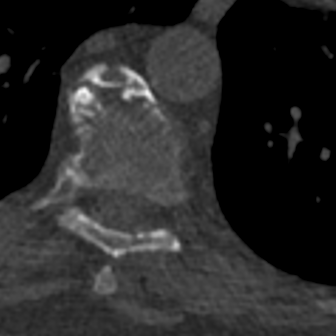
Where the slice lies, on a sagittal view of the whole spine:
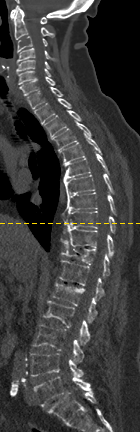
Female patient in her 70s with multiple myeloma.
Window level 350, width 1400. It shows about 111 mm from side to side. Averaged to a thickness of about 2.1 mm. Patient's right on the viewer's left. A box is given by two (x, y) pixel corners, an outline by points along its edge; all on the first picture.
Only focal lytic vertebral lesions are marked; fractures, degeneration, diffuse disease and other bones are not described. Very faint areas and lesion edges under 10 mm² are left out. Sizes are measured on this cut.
Top picture: axial CT of the spine, zoomed in, conventional reconstruction; low-dose, no contrast.
Levels in the slice: T8 and T9.
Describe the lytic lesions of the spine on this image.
Focal lytic lesion, 13 by 5 mm, at (101, 90)-(138, 109).
Total: one focal lytic lesion.